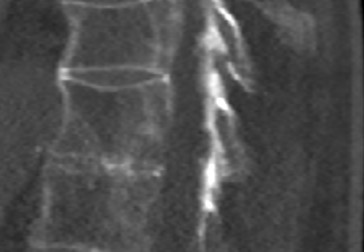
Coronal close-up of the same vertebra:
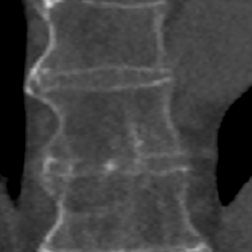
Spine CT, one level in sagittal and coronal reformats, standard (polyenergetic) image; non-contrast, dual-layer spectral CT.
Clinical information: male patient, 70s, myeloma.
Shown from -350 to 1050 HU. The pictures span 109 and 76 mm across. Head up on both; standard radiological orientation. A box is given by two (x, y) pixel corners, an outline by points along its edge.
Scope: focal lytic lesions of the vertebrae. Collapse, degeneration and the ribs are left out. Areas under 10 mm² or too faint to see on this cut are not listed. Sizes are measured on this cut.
Region: thoracic spine.
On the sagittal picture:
Focal osteolytic lesion, 19 x 12 mm, at (72, 86)-(120, 142). Focal osteolytic lesion, 14 x 10 mm, at (58, 209)-(101, 241).
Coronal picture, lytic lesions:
Focal osteolytic lesion, 22 x 18 mm, seen as 2 separate areas, of which the first was measured, outline (85, 92) (111, 92) (114, 95) (113, 105) (123, 111) (126, 133) (123, 136) (114, 134) (110, 138) (107, 153) (77, 154) (72, 149) (72, 139) (66, 134) (67, 102) (63, 95) and (53, 4)-(120, 65). Focal osteolytic lesion, 14 x 7 mm, outline (140, 90) (152, 93) (155, 103) (150, 115) (155, 122) (165, 123) (165, 127) (154, 127) (151, 120) (145, 123) (139, 121) (139, 108) (134, 102) (134, 94). 20 x 12 mm focal osteolytic lesion, outline (98, 164) (101, 165) (100, 169) (94, 171) (97, 175) (96, 194) (102, 200) (108, 192) (108, 184) (121, 176) (128, 180) (123, 185) (126, 193) (107, 203) (100, 200) (84, 211) (71, 210) (66, 204) (66, 199) (72, 192) (69, 184) (75, 179) (87, 177) (89, 171) (94, 170). Focal osteolytic lesion, 12 x 8 mm, at (140, 205)-(165, 243).
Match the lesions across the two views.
Sagittal (72, 86)-(120, 142) matches coronal (134, 90)-(165, 127); AP 14 mm, transverse 9 mm, craniocaudal 17 mm.
Sagittal (58, 209)-(101, 241) matches coronal (140, 205)-(165, 243); AP 13 mm, transverse 8 mm, craniocaudal 12 mm.